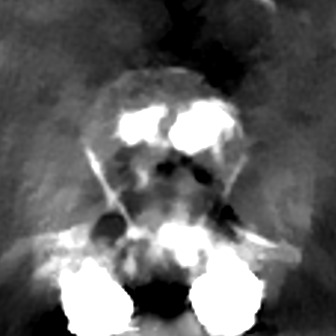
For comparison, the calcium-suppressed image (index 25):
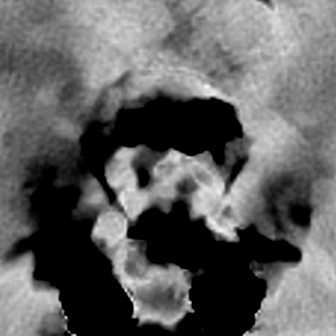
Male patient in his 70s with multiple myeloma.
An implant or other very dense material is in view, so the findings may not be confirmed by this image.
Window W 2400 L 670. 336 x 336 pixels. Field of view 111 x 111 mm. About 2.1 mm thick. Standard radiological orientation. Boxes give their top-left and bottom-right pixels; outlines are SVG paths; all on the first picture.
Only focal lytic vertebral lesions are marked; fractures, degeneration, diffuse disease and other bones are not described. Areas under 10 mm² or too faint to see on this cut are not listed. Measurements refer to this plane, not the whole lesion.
First image: transverse CT image centered on the spine, 40 keV virtual monoenergetic image; unenhanced low-dose dual-energy scan.
The slice lies in the lumbar spine.
Level: L2.
Lesions:
No focal lytic lesion is marked on this image.